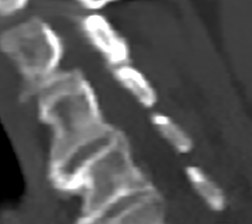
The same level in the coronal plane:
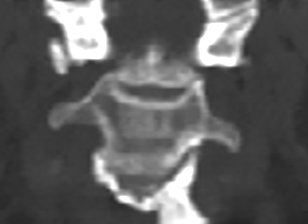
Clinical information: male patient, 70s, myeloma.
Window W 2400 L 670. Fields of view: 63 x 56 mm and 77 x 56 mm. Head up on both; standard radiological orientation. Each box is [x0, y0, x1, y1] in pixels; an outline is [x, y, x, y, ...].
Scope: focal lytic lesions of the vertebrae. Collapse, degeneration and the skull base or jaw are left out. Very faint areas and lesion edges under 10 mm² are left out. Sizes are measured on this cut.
Spine CT, one level in sagittal and coronal reformats, virtual monoenergetic reconstruction at 40 keV; unenhanced low-dose dual-energy scan.
The pictures show the cervical spine.
Centered on C4. Also in view: C2, C3, C5 and C6.
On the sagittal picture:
9 x 4 mm lytic lesion, at [55, 98, 72, 132].
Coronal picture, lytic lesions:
12 x 5 mm lytic lesion, outline [100, 93, 116, 102, 122, 137, 115, 136, 107, 124, 103, 107, 93, 102, 92, 99].
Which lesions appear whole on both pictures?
Sagittal [55, 98, 72, 132] matches coronal [92, 93, 123, 137]; AP 4 mm, transverse 8 mm, craniocaudal 11 mm.